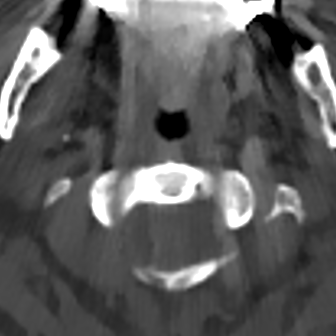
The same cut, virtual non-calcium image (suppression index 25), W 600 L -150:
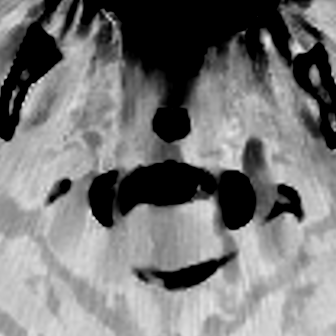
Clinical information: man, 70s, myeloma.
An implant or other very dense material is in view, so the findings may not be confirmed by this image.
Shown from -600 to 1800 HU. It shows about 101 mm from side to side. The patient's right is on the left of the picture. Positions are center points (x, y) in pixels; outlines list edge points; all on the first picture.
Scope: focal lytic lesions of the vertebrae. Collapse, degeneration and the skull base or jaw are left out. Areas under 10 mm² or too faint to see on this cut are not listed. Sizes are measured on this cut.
First image: spine CT, axial close-up, 40 keV virtual monoenergetic image; unenhanced low-dose dual-energy scan.
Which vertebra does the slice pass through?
Levels in the slice: C1 and C2.
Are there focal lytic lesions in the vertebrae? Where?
No lytic lesion was outlined on this cut.